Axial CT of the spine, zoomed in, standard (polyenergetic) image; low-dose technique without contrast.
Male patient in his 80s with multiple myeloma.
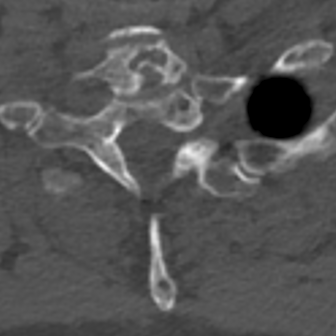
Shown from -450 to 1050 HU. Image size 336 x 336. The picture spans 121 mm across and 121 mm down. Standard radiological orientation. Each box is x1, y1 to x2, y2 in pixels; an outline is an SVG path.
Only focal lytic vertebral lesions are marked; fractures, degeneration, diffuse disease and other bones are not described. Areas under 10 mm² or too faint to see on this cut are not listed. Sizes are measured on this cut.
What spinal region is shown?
The slice lies in the cervical and thoracic spine.
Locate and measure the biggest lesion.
Lytic lesion, 14 x 6 mm, at x1=129 y1=51 x2=166 y2=68; about 50 HU inside.
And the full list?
- Lytic lesion, 14 x 6 mm, at x1=129 y1=51 x2=166 y2=68; about 50 HU inside.
- Lytic lesion, 5 x 4 mm, at x1=178 y1=98 x2=188 y2=109.